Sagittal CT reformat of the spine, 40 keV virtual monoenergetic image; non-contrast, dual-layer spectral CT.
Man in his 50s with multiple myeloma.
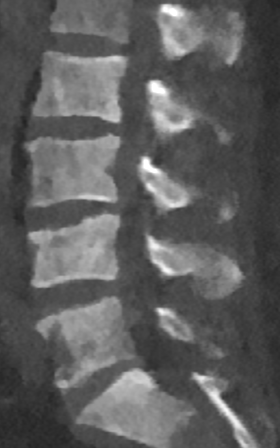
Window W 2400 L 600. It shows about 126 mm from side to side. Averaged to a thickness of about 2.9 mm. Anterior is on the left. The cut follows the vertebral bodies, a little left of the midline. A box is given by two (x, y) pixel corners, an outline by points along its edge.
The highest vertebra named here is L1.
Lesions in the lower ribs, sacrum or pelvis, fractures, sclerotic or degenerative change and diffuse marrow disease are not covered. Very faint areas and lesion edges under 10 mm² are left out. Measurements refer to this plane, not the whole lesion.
Vertebrae in view: L1 to L5.
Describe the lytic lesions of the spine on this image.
Lytic lesion, 9 mm, at (37, 177)-(51, 195).
Lytic lesion, 25 mm, seen as 2 separate areas, of which the first was measured, outline (53, 327) (60, 327) (56, 338) (64, 343) (73, 357) (73, 363) (70, 367) (66, 368) (67, 372) (70, 374) (68, 379) (60, 378) (63, 370) (66, 368) (64, 364) (55, 367) (50, 362) (47, 342) (50, 330) and (82, 341)-(93, 355).